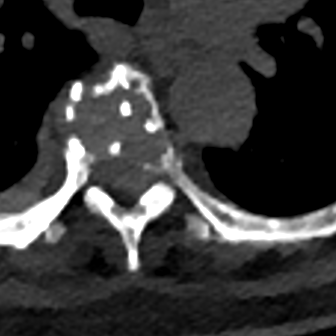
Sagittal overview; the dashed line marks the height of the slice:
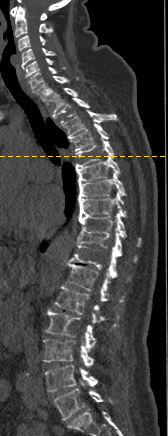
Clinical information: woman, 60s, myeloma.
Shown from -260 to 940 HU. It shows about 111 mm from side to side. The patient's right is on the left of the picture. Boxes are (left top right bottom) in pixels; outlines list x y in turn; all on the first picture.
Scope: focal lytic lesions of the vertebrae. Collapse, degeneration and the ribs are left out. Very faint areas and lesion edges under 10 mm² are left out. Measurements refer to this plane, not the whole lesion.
First image: axial CT slice, enlarged on the vertebra, virtual monoenergetic reconstruction at 40 keV; low-dose technique without contrast.
Levels in the slice: T5 and T6.
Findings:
Focal osteolytic lesion, 34 x 26 mm, outline (135 81 134 93 143 96 151 108 143 129 147 133 160 131 166 152 154 164 136 162 113 141 107 146 107 157 98 159 75 133 75 106 85 92 96 98 110 94 118 86 126 89).
Total: one focal osteolytic lesion.